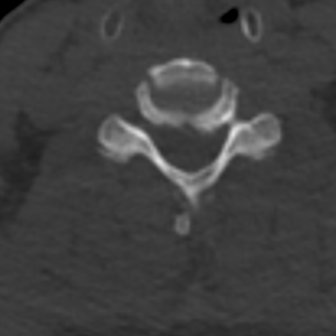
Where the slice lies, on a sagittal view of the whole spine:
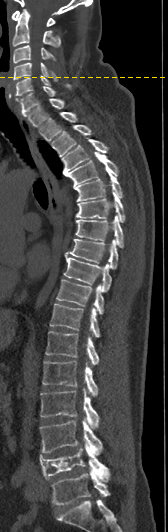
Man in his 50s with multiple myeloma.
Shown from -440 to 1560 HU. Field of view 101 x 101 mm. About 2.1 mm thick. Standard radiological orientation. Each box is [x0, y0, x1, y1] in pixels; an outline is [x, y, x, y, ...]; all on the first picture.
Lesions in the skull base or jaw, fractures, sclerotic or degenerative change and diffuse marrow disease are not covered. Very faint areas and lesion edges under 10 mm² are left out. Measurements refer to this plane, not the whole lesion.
First image: transverse CT image centered on the spine, standard (polyenergetic) image; low-dose, no contrast.
The slice cuts parts of C4 and C5.
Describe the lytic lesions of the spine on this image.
No lytic lesion is recorded on this cut.